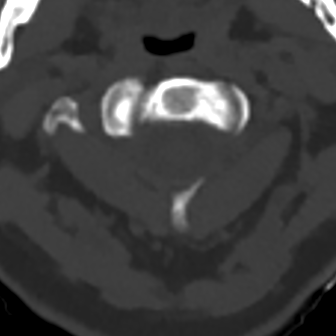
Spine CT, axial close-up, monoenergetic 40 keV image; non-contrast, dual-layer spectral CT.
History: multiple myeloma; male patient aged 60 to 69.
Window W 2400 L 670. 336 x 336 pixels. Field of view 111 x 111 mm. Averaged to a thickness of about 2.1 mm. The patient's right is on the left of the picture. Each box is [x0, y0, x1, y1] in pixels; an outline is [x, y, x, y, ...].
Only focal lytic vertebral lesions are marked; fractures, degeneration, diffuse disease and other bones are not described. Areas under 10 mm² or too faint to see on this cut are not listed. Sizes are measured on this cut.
Levels in the slice: C1 and C2.
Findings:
No lytic lesion was outlined on this cut.